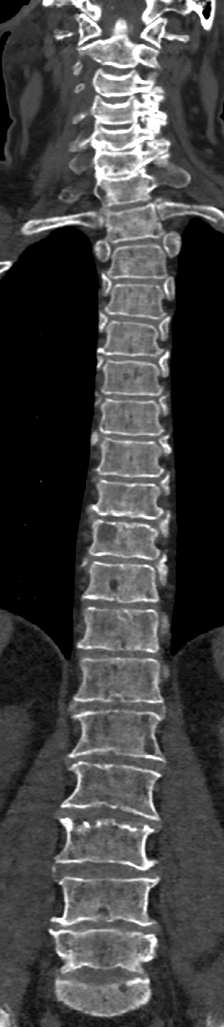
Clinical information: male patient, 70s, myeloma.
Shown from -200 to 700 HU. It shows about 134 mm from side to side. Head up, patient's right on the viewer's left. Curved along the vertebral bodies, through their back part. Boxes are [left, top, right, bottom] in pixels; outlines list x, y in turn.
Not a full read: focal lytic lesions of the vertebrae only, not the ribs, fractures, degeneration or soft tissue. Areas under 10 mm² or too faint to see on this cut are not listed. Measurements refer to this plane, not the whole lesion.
Spine CT, coronal reformat, conventional image; unenhanced low-dose dual-energy scan.
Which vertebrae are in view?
Levels shown: C1 to L5.
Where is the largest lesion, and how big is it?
Focal osteolytic lesion, 12 by 10 mm, at [98, 524, 115, 540].
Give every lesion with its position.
- Focal osteolytic lesion, 7 by 4 mm, at [97, 187, 105, 197].
- Focal osteolytic lesion, 6 by 4 mm, at [134, 370, 141, 378].
- Focal osteolytic lesion, 4 by 3 mm, at [120, 486, 125, 491].
- Focal osteolytic lesion, 12 by 10 mm, at [98, 524, 115, 540].
- Focal osteolytic lesion, 7 by 5 mm, at [110, 580, 118, 589].
- Focal osteolytic lesion, 6 by 3 mm, at [89, 731, 94, 738].
- Focal osteolytic lesion, 6 by 4 mm, at [103, 720, 109, 729].
- Focal osteolytic lesion, 5 by 4 mm, at [142, 715, 148, 721].
- Focal osteolytic lesion, 10 by 6 mm, at [144, 739, 154, 753].
- Focal osteolytic lesion, 10 by 6 mm, seen as 2 separate areas, of which the first was measured, [83, 832, 96, 843] and [71, 834, 78, 843].
- Focal osteolytic lesion, 6 by 3 mm, at [98, 907, 107, 912].